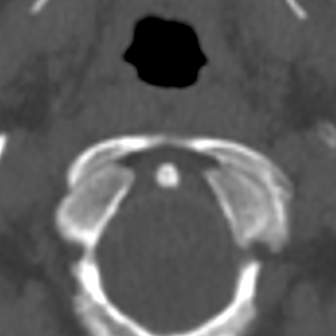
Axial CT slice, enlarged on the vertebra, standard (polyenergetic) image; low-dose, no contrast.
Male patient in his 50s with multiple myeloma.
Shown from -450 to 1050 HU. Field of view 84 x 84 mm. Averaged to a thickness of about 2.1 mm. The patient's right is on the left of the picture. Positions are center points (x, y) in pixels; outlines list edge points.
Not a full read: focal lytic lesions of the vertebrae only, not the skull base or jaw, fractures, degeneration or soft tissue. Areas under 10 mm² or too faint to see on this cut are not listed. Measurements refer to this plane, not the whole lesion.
This is C1.
Findings:
No focal lytic lesion is marked on this image.